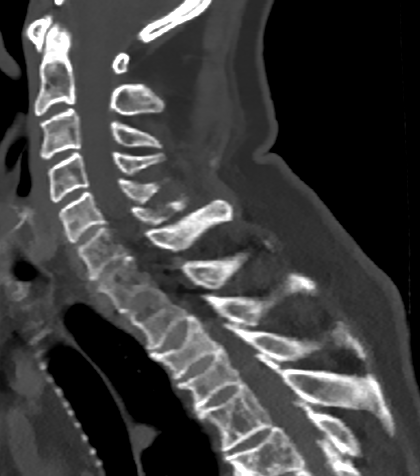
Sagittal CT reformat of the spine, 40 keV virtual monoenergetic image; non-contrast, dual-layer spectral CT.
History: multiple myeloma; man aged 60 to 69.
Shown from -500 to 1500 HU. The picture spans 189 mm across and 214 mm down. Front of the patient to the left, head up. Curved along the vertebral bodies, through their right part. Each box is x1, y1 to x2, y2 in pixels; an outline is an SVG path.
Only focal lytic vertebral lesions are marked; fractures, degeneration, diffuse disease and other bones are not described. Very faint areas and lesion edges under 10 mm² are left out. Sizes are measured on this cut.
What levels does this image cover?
Levels shown: C1 to T6.
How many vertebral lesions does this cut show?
Seven osteolytic lesions.
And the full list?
- Osteolytic lesion, 12 x 7 mm, at x1=46 y1=66 x2=66 y2=88.
- Osteolytic lesion, 10 x 4 mm, at x1=68 y1=166 x2=82 y2=182.
- Osteolytic lesion, 4 x 3 mm, at x1=129 y1=277 x2=138 y2=284.
- Osteolytic lesion, 9 x 5 mm, at x1=137 y1=307 x2=153 y2=320.
- Osteolytic lesion, 4 x 4 mm, at x1=198 y1=386 x2=206 y2=394.
- Osteolytic lesion, 14 x 7 mm, at x1=233 y1=401 x2=248 y2=431.
- Osteolytic lesion, 10 x 7 mm, at x1=259 y1=447 x2=273 y2=467.